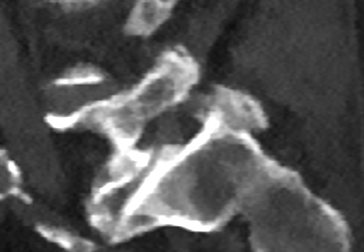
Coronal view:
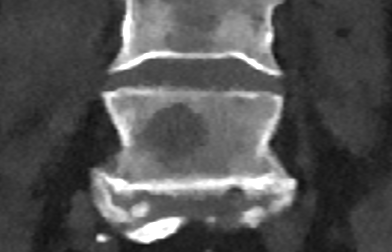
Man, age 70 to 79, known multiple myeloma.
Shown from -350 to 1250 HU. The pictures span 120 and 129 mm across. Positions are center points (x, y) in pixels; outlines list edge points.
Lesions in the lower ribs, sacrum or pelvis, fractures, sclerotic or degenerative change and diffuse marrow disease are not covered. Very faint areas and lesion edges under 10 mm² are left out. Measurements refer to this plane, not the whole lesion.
Spine CT, one level in sagittal and coronal reformats, monoenergetic 40 keV image; non-contrast, dual-layer spectral CT.
Region: lumbar spine.
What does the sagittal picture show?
Lytic lesion, 7 x 5 mm, at center (100, 172).
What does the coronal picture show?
Lytic lesion, 6 x 5 mm, at center (108, 163). Lytic lesion, 24 x 17 mm, outline (175, 104) (189, 109) (199, 118) (200, 125) (208, 133) (201, 136) (203, 144) (197, 142) (191, 146) (191, 152) (160, 161) (159, 158) (165, 153) (164, 148) (148, 149) (146, 145) (140, 145) (136, 136) (156, 112).
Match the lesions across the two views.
Sagittal center (100, 172) matches coronal center (108, 163); AP 6 mm, transverse 5 mm, craniocaudal 6 mm.